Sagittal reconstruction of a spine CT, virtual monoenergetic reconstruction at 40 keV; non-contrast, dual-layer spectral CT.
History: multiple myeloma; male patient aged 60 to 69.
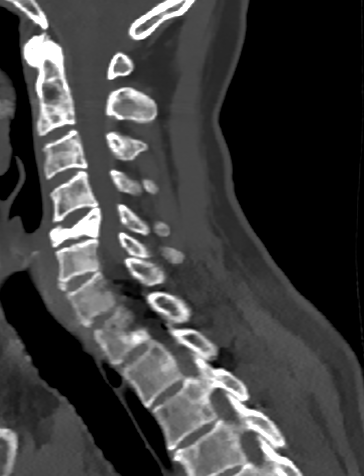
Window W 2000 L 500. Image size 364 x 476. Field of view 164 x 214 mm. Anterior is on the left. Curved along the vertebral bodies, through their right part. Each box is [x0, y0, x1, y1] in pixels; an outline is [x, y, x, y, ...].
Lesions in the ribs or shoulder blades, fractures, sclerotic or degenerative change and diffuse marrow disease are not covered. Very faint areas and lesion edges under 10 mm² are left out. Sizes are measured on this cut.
The image shows C1 to T5.
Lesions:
7 by 5 mm focal osteolytic lesion, at [44, 88, 56, 99]. Focal osteolytic lesion, 5 by 3 mm, at [125, 324, 134, 330].
In all, two focal osteolytic lesions on this image. Largest: 7 by 5 mm.